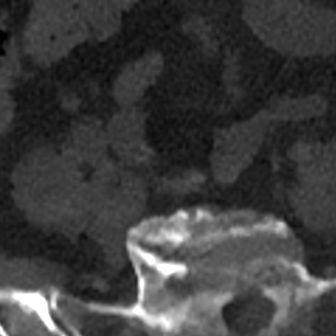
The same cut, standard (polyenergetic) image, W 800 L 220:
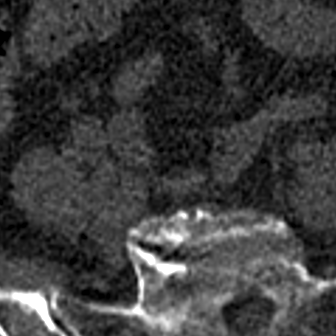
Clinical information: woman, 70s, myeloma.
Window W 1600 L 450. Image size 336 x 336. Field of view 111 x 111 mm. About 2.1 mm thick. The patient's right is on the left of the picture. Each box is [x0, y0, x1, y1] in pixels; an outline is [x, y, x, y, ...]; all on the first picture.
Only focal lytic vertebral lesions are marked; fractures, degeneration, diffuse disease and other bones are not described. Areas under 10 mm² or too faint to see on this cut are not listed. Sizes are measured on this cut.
First image: transverse CT image centered on the spine, virtual monoenergetic reconstruction at 40 keV; non-contrast, dual-layer spectral CT.
The slice lies in the lumbar spine.
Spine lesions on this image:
No focal lytic lesion is marked on this image.